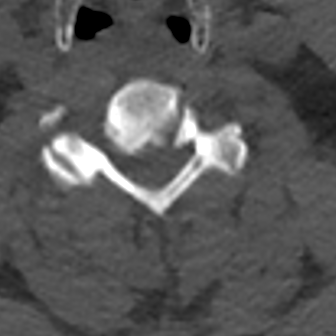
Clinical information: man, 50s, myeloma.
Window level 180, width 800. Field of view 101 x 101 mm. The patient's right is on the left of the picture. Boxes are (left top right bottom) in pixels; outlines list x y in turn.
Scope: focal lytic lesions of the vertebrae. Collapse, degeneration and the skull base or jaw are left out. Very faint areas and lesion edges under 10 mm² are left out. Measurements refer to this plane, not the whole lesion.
Axial CT slice, enlarged on the vertebra, 120 keV virtual monoenergetic image; low-dose technique without contrast.
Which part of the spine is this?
Region: cervical spine.
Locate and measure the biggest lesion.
No lytic lesion was outlined on this cut.